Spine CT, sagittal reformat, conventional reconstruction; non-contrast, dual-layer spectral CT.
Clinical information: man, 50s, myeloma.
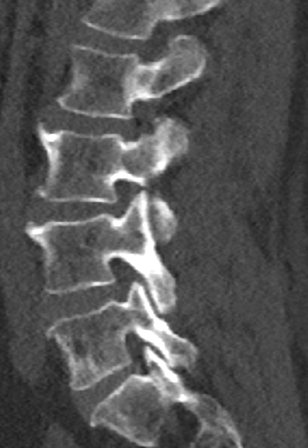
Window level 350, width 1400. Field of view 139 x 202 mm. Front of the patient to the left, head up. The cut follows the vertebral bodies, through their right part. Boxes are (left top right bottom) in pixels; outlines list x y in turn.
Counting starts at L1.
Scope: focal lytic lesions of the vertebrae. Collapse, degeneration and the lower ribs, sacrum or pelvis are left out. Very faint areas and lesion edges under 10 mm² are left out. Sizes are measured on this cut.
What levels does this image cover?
The image shows L1 to L5.
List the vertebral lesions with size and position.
- Osteolytic lesion, 11 x 5 mm, at (98 78 120 89).
- Osteolytic lesion, 12 x 5 mm, at (61 154 72 180); attenuation near 50 HU.
- Osteolytic lesion, 12 x 5 mm, at (86 146 99 171); attenuation near 10 HU.
- Osteolytic lesion, 4 x 4 mm, at (71 274 79 283).
- Osteolytic lesion, 6 x 5 mm, seen as 2 separate areas, of which the first was measured, (84 234 94 245) and (73 249 83 255).
- Osteolytic lesion, 8 x 4 mm, at (73 340 83 355).